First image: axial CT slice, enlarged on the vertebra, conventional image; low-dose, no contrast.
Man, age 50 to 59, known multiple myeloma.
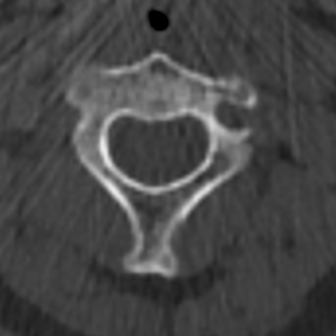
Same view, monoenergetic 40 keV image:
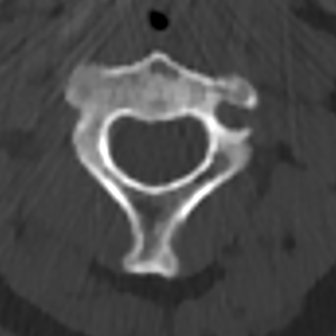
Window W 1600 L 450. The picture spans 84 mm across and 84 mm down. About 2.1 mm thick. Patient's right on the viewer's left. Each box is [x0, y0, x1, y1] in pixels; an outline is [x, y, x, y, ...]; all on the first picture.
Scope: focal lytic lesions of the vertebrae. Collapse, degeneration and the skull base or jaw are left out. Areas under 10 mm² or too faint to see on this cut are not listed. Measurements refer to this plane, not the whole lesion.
This is C2.
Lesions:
| Label | Size on this cut | Position |
|---|---|---|
| lytic lesion | 6 by 3 mm | [139, 202, 161, 213] |
| lytic lesion | 7 by 3 mm | [151, 62, 177, 76] |